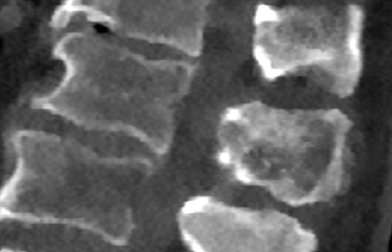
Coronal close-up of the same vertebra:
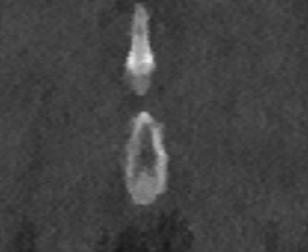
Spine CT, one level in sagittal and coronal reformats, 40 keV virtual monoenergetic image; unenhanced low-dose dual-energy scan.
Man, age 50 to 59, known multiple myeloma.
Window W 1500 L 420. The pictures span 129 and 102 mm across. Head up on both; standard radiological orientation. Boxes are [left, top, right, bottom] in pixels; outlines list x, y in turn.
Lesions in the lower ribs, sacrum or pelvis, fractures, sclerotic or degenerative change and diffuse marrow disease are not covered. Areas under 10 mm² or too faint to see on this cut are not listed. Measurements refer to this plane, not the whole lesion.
Region: lumbar spine.
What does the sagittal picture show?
Osteolytic lesion, 12 x 7 mm, at [306, 142, 332, 173].
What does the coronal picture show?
Osteolytic lesion, 10 x 6 mm, at [135, 144, 154, 173].
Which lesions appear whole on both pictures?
Sagittal [306, 142, 332, 173] matches coronal [135, 144, 154, 173]; AP 9 mm, transverse 6 mm, craniocaudal 10 mm.